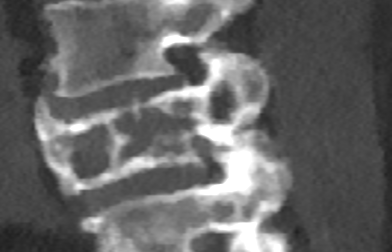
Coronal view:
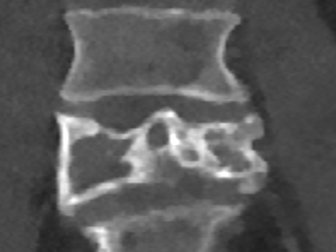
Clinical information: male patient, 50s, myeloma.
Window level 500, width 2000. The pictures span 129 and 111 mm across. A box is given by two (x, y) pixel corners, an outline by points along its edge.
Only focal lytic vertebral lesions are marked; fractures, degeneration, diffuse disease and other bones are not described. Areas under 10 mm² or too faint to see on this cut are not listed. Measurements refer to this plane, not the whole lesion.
Two enlarged CT reformats of a vertebra, sagittal then coronal, monoenergetic 40 keV image; low-dose technique without contrast.
Region: lumbar spine.
Centered on L4. Neighbors in view: L3 and L5.
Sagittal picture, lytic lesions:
Osteolytic lesion, 1.1 x 0.7 cm, seen as 2 separate areas, of which the first was measured, outline (125, 7) (132, 28) (137, 30) (137, 35) (128, 39) (122, 35) (118, 36) (116, 24) (112, 20) (112, 14) (122, 13) and (121, 48)-(134, 57).
Osteolytic lesion, 1.9 x 1.2 cm, at (71, 125)-(108, 178).
Osteolytic lesion, 2.9 x 1.4 cm, seen as 2 separate areas, of which the first was measured, outline (182, 103) (191, 106) (186, 113) (192, 124) (189, 130) (156, 133) (145, 149) (126, 159) (121, 157) (121, 152) (132, 143) (133, 138) (118, 128) (116, 120) (126, 113) (137, 120) (141, 117) (142, 109) (174, 115) (173, 107) and (163, 146)-(182, 153).
Osteolytic lesion, 0.9 x 0.7 cm, at (212, 92)-(232, 120).
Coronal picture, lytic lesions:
- Osteolytic lesion, 2.4 x 1.7 cm, seen as 2 separate areas, of which the first was measured, outline (99, 134) (105, 134) (108, 139) (130, 141) (118, 157) (130, 169) (121, 176) (77, 192) (77, 173) (72, 172) (72, 145) (80, 139) and (149, 123)-(165, 145).